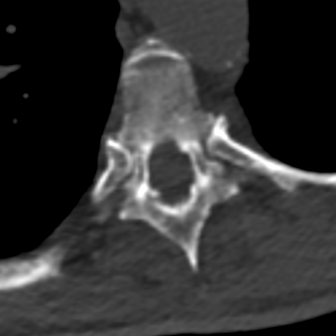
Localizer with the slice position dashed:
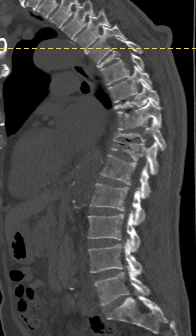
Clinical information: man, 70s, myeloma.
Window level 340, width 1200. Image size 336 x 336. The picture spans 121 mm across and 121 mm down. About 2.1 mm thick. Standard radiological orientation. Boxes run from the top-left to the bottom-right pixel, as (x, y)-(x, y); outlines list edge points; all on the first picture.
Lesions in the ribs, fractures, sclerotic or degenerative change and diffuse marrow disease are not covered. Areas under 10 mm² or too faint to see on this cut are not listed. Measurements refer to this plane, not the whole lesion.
First image: axial CT slice, enlarged on the vertebra, standard (polyenergetic) image; low-dose technique without contrast.
Levels in the slice: T4, T5 and T6.
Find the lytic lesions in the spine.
9 x 6 mm lytic lesion, at (125, 92)-(140, 115).